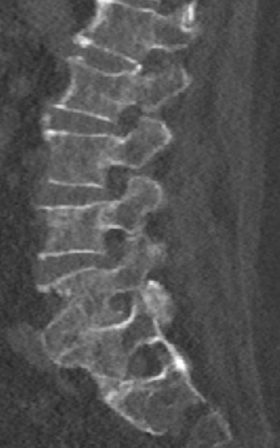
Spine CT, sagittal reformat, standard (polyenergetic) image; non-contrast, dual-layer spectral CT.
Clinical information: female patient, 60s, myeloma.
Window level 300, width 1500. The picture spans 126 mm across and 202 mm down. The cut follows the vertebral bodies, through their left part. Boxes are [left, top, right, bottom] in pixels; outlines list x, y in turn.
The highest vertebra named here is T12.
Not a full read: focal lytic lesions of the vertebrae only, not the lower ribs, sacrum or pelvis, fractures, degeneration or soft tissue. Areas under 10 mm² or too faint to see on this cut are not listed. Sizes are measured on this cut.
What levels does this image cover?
Levels shown: T12 to L5.
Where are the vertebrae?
T12: [75, 0, 198, 62]; L1: [53, 56, 190, 121]; L2: [44, 117, 170, 186]; L3: [39, 177, 165, 257]; L4: [38, 234, 171, 356]; L5: [58, 292, 161, 394]
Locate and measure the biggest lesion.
1.2 x 0.8 cm focal osteolytic lesion, at [124, 324, 148, 343]; about 10 HU inside.
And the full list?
- 0.7 x 0.6 cm focal osteolytic lesion, at [86, 300, 98, 314].
- 1.2 x 0.8 cm focal osteolytic lesion, at [124, 324, 148, 343]; about 10 HU inside.